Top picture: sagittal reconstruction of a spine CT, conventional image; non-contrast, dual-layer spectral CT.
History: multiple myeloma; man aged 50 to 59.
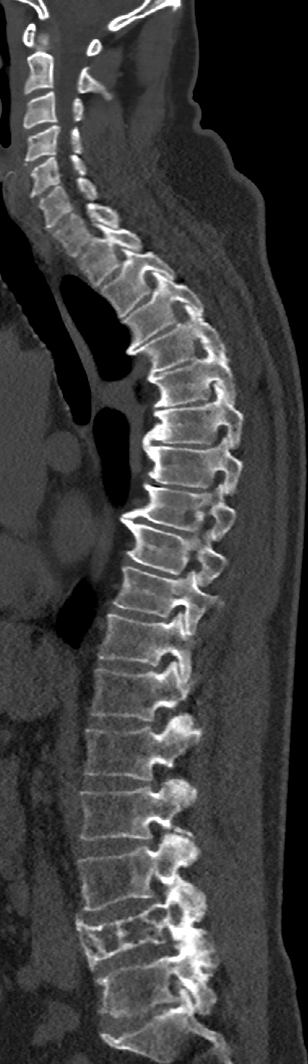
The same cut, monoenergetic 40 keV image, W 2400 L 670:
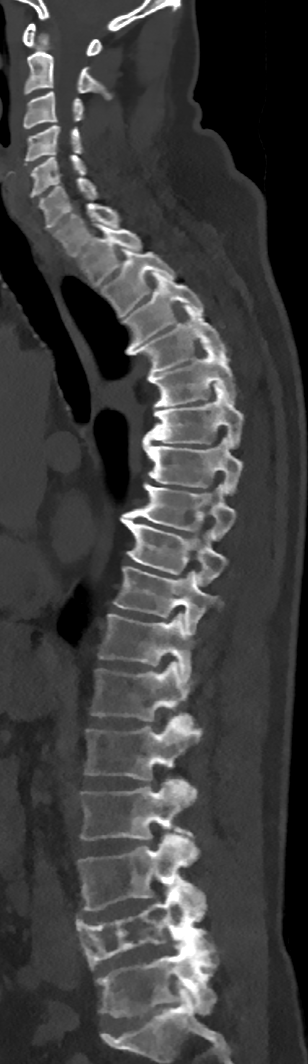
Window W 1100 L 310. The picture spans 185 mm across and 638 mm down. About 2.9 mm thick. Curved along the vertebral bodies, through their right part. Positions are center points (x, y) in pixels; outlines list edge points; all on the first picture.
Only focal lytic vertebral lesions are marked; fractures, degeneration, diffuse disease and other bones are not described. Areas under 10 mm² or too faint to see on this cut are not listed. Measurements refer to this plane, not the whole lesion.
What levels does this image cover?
The image shows C1 to L5.
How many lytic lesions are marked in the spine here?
Eight lytic lesions.
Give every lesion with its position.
- Lytic lesion, 6 mm, at center (167, 459).
- Lytic lesion, 10 mm, at center (189, 516).
- Lytic lesion, 5 mm, at center (129, 684).
- Lytic lesion, 6 mm, at center (147, 703).
- Lytic lesion, 8 mm, at center (101, 741).
- Lytic lesion, 14 mm, at center (122, 875).
- Lytic lesion, 15 mm, at center (108, 938).
- Lytic lesion, 19 mm, seen as 2 separate areas, of which the first was measured, outline (135, 920) (140, 920) (147, 924) (153, 925) (139, 929) (137, 931) (139, 936) (137, 942) (126, 939) (129, 932) (125, 928) (126, 923) (133, 922) and center (157, 914).